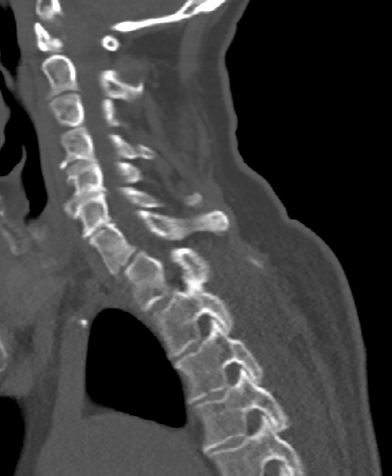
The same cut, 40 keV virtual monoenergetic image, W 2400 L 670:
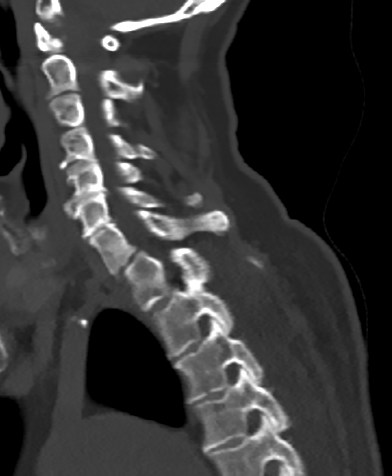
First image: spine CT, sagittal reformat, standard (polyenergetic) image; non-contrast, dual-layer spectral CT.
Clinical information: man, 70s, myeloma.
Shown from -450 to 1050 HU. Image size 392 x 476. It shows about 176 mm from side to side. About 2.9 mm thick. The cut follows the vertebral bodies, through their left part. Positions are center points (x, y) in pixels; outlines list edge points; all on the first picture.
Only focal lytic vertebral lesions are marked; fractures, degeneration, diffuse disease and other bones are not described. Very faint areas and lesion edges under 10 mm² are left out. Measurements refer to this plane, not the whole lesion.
Levels shown: C1 to T5.
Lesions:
Lytic lesion, 0.5 x 0.3 cm, at center (219, 407).
Total: one lytic lesion.